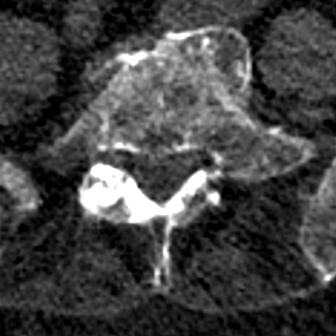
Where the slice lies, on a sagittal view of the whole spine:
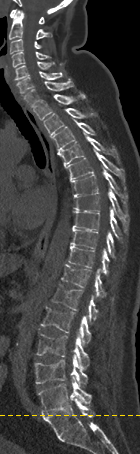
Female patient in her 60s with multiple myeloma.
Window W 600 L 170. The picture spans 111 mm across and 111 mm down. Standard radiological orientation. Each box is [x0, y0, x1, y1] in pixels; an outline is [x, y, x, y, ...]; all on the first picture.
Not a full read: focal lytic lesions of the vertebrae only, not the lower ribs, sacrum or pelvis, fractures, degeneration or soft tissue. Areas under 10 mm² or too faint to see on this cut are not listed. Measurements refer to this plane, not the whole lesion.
First image: axial CT of the spine, zoomed in, conventional reconstruction; unenhanced low-dose dual-energy scan.
Levels in the slice: L4 and L5.
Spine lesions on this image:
| Finding | Size | Location |
|---|---|---|
| focal lytic lesion | 12 x 4 mm | outline [165, 131, 177, 135, 178, 138, 154, 146, 142, 144, 150, 134, 161, 134] |